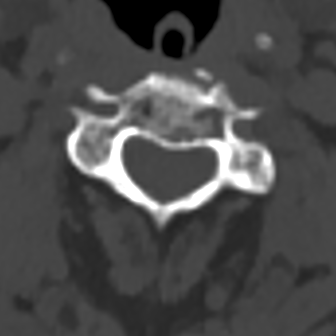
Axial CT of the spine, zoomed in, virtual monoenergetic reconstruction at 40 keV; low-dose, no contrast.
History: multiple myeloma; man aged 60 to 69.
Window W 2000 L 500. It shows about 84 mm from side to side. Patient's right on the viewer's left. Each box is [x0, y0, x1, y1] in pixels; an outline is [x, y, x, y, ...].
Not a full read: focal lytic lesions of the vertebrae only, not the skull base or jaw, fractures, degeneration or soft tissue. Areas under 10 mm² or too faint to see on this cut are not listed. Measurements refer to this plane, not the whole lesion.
Cervical spine.
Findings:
Osteolytic lesion, 0.7 x 0.4 cm, at [132, 100, 153, 122]. 0.6 x 0.4 cm osteolytic lesion, at [167, 127, 192, 142]. Osteolytic lesion, 0.8 x 0.6 cm, at [195, 107, 223, 137].
Total: three osteolytic lesions. The largest measures 0.8 x 0.6 cm.